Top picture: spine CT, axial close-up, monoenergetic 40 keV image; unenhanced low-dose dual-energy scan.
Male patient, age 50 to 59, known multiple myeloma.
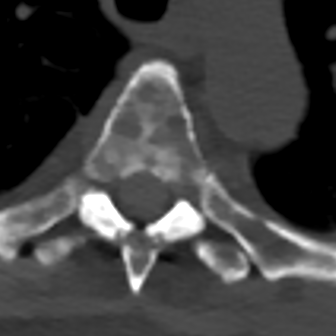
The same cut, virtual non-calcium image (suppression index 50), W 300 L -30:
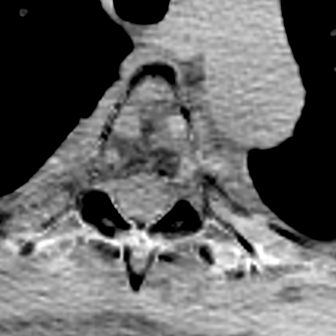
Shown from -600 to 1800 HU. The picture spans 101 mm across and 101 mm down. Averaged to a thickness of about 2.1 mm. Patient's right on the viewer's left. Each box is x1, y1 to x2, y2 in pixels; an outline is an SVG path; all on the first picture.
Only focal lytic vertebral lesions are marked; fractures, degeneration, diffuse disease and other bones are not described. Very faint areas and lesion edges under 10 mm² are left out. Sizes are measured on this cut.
Region: thoracic spine.
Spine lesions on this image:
15 x 11 mm focal lytic lesion, in 3 parts (size of the first), outline M172 116H181L185 122L186 139L192 146L194 159L182 156L180 148L174 143L149 142L155 130L163 128L166 120Z, x1=114 y1=113 x2=138 y2=137 and x1=137 y1=84 x2=154 y2=99.
In all, one focal lytic lesion on this image.